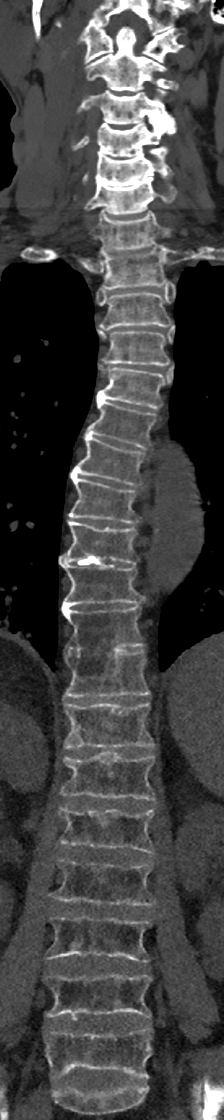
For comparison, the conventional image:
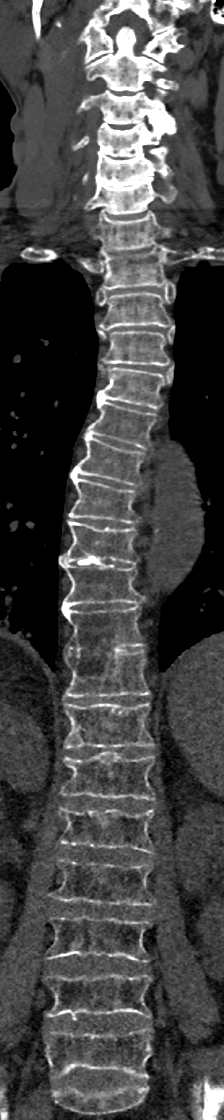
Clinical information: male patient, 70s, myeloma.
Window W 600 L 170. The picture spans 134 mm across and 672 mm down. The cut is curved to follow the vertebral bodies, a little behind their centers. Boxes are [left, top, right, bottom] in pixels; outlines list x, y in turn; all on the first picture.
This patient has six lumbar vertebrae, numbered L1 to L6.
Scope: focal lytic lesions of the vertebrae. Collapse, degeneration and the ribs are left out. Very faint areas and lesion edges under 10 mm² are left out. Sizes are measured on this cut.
First image: coronal CT reformat of the spine, 80 keV virtual monoenergetic image; low-dose technique without contrast.
The image shows C1 to L6.
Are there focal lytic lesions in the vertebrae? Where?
6 mm focal lytic lesion, at [99, 100, 108, 103]. 9 mm focal lytic lesion, at [144, 255, 158, 263]. 5 mm focal lytic lesion, at [149, 382, 156, 387]. 21 mm focal lytic lesion, outline [86, 615, 95, 615, 107, 622, 99, 626, 92, 625, 84, 629, 94, 637, 103, 636, 95, 644, 82, 645, 79, 642, 78, 631, 81, 628, 81, 623, 84, 621, 84, 617]. 17 mm focal lytic lesion, at [78, 656, 104, 675]. Focal lytic lesion, 7 mm, at [97, 777, 108, 784]. Focal lytic lesion, 13 mm, at [127, 776, 145, 793]. Focal lytic lesion, 13 mm, in 2 parts (size of the first), [70, 815, 90, 829] and [87, 826, 100, 831]. Focal lytic lesion, 10 mm, at [120, 817, 136, 825]. 12 mm focal lytic lesion, at [120, 870, 139, 884]. Focal lytic lesion, 16 mm, in 4 parts (size of the first), [120, 925, 139, 951], [58, 924, 73, 953], [97, 939, 103, 946] and [84, 928, 88, 937]. Focal lytic lesion, 22 mm, at [60, 981, 93, 1005]. Focal lytic lesion, 15 mm, at [120, 980, 135, 1003]. Focal lytic lesion, 17 mm, at [117, 1038, 141, 1057].
Total: 14 focal lytic lesions.